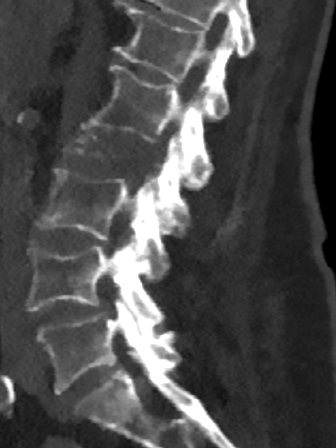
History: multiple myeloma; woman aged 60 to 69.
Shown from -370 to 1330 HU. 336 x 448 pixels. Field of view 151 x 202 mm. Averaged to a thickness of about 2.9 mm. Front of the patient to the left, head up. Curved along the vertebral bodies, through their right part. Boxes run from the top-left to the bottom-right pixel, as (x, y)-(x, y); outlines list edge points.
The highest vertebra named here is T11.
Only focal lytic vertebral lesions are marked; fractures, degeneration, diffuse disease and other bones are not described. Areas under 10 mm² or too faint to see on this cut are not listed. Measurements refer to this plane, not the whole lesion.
Sagittal reconstruction of a spine CT, 40 keV virtual monoenergetic image; non-contrast, dual-layer spectral CT.
Vertebrae in view: T11 to L5.
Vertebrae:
T11: (148, 0)-(254, 56); T12: (114, 8)-(232, 119); L1: (90, 66)-(211, 188); L2: (74, 126)-(188, 232); L3: (37, 170)-(168, 278); L4: (27, 245)-(162, 335); L5: (37, 302)-(179, 392)
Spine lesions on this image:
1.2 x 1.0 cm focal lytic lesion, at (105, 101)-(128, 125). 2.7 x 1.4 cm focal lytic lesion, at (59, 177)-(117, 208).
Total: two focal lytic lesions. Largest: 2.7 x 1.4 cm.